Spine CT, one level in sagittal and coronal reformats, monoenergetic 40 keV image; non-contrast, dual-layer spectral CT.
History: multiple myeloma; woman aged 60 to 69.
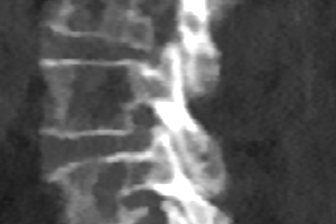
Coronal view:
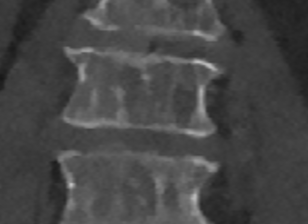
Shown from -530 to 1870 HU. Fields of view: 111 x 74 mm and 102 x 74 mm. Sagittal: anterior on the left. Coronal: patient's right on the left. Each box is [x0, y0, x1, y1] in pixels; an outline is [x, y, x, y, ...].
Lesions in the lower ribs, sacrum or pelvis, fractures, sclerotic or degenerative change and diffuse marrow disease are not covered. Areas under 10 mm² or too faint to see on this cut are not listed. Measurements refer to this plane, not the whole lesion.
The pictures show the lumbar spine.
The pictures are centered on L3. Also in view: L2, L4 and L5.
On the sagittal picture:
[{"label": "lytic lesion", "size": "partly visible", "location": "seen as 2 separate areas, [83, 0, 103, 29] and [139, 0, 159, 16]"},
{"label": "lytic lesion", "size": "25 x 21 mm", "location": "outline [87, 65, 126, 69, 124, 79, 129, 83, 132, 97, 121, 105, 120, 112, 112, 120, 120, 123, 116, 129, 111, 124, 99, 124, 94, 129, 68, 114, 74, 91, 69, 83, 74, 79, 74, 68]"},
{"label": "lytic lesion", "size": "24 x 13 mm", "location": "outline [113, 163, 149, 163, 150, 166, 137, 183, 134, 183, 131, 178, 124, 181, 115, 192, 115, 198, 126, 202, 118, 205, 113, 217, 105, 218, 95, 206, 96, 200, 92, 193, 92, 186, 98, 180, 98, 175]"}]
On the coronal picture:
[{"label": "lytic lesion", "size": "partly visible", "location": "outline [169, 0, 199, 0, 191, 12, 209, 15, 213, 20, 210, 29, 203, 29, 198, 25, 186, 27, 184, 12]"},
{"label": "lytic lesion", "size": "5 x 4 mm", "location": "[75, 95, 87, 107]"},
{"label": "lytic lesion", "size": "22 x 15 mm", "location": "seen as 2 separate areas, of which the first was measured, [151, 63, 196, 123] and [117, 67, 150, 112]"},
{"label": "lytic lesion", "size": "18 x 10 mm", "location": "seen as 2 separate areas, of which the first was measured, [123, 163, 154, 214] and [161, 184, 178, 209]"}]